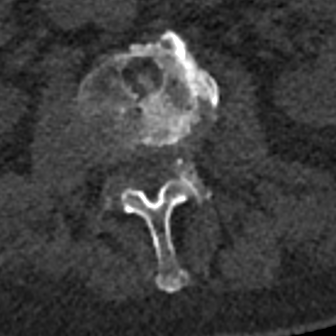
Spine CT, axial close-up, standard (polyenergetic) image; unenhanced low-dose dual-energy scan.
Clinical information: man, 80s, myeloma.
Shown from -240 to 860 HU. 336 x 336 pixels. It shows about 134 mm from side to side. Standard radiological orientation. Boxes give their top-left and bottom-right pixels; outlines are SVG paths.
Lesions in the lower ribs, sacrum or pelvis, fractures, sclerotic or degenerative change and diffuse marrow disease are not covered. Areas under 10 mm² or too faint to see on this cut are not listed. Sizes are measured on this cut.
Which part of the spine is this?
Region: lumbar spine.
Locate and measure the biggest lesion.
- Osteolytic lesion, 16 mm, at x1=122 y1=57 x2=162 y2=97.